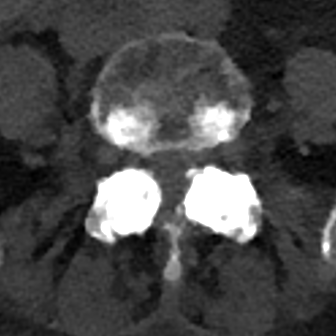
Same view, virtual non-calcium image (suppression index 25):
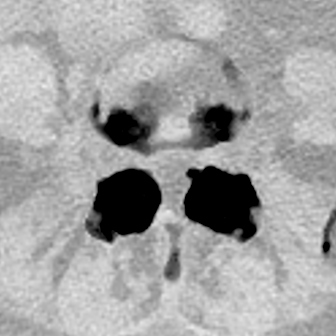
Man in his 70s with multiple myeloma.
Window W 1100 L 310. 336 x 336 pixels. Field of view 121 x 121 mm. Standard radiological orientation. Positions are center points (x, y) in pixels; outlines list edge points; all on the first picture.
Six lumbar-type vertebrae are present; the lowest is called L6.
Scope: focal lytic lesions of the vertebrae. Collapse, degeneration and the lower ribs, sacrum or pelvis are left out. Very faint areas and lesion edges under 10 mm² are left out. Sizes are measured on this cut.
Top picture: transverse CT image centered on the spine, virtual monoenergetic reconstruction at 40 keV; non-contrast, dual-layer spectral CT.
Region: lumbar spine.
The slice cuts parts of L5 and L6.
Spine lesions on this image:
[{"label": "focal lytic lesion", "size": "18 by 10 mm", "location": "outline (153, 44) (160, 45) (155, 69) (148, 76) (134, 74) (124, 78) (121, 75) (121, 72) (125, 70) (122, 63) (129, 53) (132, 53) (142, 62) (148, 48)"},
{"label": "focal lytic lesion", "size": "13 by 9 mm", "location": "outline (164, 116) (168, 120) (185, 121) (190, 127) (190, 135) (187, 138) (158, 140) (156, 132) (161, 127) (160, 120)"}]